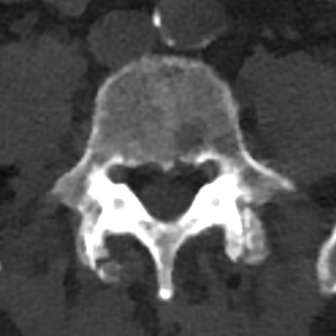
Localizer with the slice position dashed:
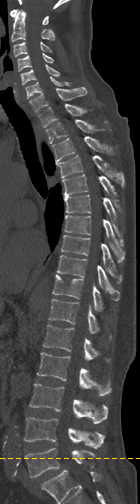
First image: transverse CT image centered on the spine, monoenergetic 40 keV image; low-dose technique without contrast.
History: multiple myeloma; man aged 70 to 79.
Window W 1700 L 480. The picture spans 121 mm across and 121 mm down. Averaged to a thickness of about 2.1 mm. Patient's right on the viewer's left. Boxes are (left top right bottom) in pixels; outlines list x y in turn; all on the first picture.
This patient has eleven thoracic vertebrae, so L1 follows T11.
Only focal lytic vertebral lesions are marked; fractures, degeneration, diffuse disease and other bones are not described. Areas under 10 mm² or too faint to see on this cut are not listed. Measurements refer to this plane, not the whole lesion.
The slice passes through L5.
Vertebra: (49 56 292 299).
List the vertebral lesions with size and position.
Focal lytic lesion, 7 by 3 mm, at (164 67 182 77). Focal lytic lesion, 11 by 9 mm, at (175 124 203 152). Focal lytic lesion, 10 by 8 mm, at (213 132 238 155).
Summary: three focal lytic lesions.